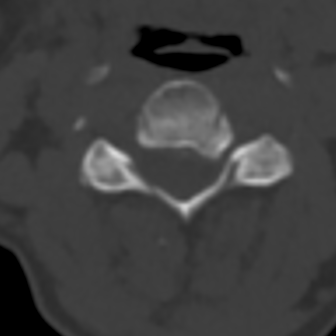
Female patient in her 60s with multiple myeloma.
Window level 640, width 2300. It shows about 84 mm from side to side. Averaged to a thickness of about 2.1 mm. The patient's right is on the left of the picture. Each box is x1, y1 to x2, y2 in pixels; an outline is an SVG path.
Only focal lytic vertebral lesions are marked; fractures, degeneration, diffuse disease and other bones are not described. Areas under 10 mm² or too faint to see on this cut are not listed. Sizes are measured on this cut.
Spine CT, axial close-up, conventional image; unenhanced low-dose dual-energy scan.
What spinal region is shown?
The slice lies in the cervical spine.
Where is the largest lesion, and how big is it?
No lytic lesion was outlined on this cut.